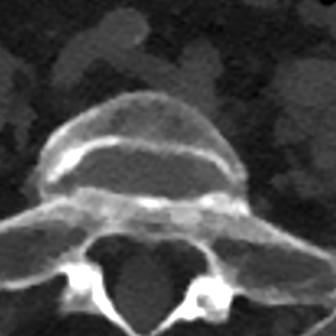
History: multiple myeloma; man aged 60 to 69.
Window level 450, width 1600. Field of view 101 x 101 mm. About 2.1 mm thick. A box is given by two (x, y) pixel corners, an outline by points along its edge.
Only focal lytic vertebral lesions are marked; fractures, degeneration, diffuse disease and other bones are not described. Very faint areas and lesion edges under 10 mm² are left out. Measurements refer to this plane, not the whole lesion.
Transverse CT image centered on the spine, virtual monoenergetic reconstruction at 40 keV; non-contrast, dual-layer spectral CT.
Lumbar spine.
The vertebra's cross-section is at (37, 93)-(244, 180).
Spine lesions on this image:
No focal lytic lesion is marked on this image.